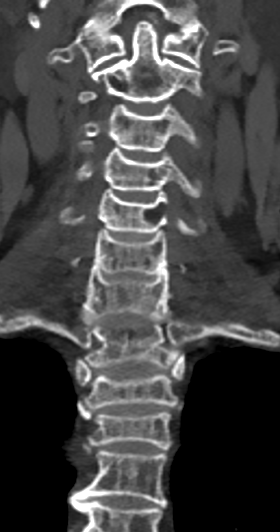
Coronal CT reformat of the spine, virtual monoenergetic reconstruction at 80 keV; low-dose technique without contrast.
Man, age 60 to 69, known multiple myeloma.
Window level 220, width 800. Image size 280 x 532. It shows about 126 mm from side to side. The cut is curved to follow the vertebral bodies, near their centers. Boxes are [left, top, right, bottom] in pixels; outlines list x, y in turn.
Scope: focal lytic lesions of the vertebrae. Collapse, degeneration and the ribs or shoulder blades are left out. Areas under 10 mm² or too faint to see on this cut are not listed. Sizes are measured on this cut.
Vertebrae in view: C1 to T5.
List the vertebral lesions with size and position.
[{"label": "lytic lesion", "size": "0.9 x 0.5 cm", "location": "[110, 78, 127, 91]"},
{"label": "lytic lesion", "size": "1.4 x 1.1 cm", "location": "[135, 64, 161, 90]"},
{"label": "lytic lesion", "size": "0.7 x 0.4 cm", "location": "[117, 115, 129, 128]"},
{"label": "lytic lesion", "size": "0.7 x 0.5 cm", "location": "[153, 119, 168, 130]"},
{"label": "lytic lesion", "size": "0.7 x 0.5 cm", "location": "[148, 169, 158, 184]"},
{"label": "lytic lesion", "size": "1.2 x 0.8 cm", "location": "[143, 202, 166, 225]"},
{"label": "lytic lesion", "size": "0.6 x 0.4 cm", "location": "[152, 242, 162, 254]"},
{"label": "lytic lesion", "size": "1.6 x 0.6 cm", "location": "seen as 2 separate areas, of which the first was measured, [93, 277, 107, 312] and [117, 287, 129, 305]"},
{"label": "lytic lesion", "size": "1.2 x 0.5 cm", "location": "[111, 329, 136, 339]"},
{"label": "lytic lesion", "size": "0.4 x 0.3 cm", "location": "[135, 387, 142, 395]"},
{"label": "lytic lesion", "size": "1.0 x 0.7 cm", "location": "[150, 382, 168, 398]"},
{"label": "lytic lesion", "size": "0.8 x 0.4 cm", "location": "[154, 420, 164, 437]"},
{"label": "lytic lesion", "size": "1.4 x 0.7 cm", "location": "[97, 463, 116, 489]"},
{"label": "lytic lesion", "size": "1.5 x 0.9 cm", "location": "[137, 462, 156, 494]"},
{"label": "lytic lesion", "size": "0.8 x 0.3 cm", "location": "[101, 513, 108, 530]"},
{"label": "lytic lesion", "size": "partly visible", "location": "[129, 515, 151, 531]"}]